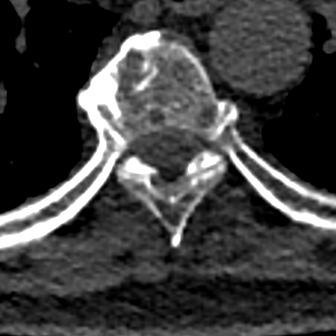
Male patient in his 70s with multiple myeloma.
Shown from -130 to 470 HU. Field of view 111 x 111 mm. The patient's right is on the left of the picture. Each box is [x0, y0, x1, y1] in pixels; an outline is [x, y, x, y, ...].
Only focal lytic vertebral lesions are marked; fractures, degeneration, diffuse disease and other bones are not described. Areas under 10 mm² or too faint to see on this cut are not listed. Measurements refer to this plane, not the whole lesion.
Axial CT slice, enlarged on the vertebra, standard (polyenergetic) image; low-dose, no contrast.
Region: thoracic spine.
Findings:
- 1.0 x 0.5 cm osteolytic lesion, outline [130, 52, 139, 52, 142, 60, 132, 73, 131, 79, 125, 80, 121, 76, 121, 70, 126, 68, 127, 55]; attenuation near 60 HU.
- 0.4 x 0.3 cm osteolytic lesion, at [132, 102, 142, 113].
- 0.6 x 0.4 cm osteolytic lesion, at [201, 102, 214, 120].